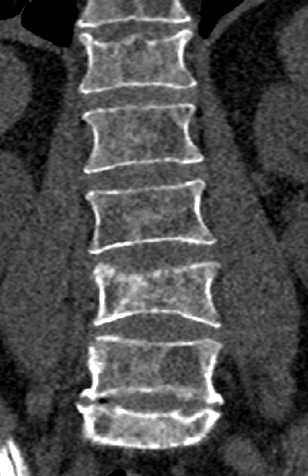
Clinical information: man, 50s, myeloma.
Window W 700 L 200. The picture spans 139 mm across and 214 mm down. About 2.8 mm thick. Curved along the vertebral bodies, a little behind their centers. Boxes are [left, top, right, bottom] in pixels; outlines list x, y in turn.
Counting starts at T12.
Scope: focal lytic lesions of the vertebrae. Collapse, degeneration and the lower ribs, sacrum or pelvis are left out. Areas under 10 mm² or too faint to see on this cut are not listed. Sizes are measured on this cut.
Coronal CT reformat of the spine, conventional image; unenhanced low-dose dual-energy scan.
Vertebrae in view: T12 to L5.
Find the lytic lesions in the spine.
Focal lytic lesion, partly visible, at [118, 0, 136, 15].
Focal lytic lesion, partly visible, at [139, 0, 172, 17].
Focal lytic lesion, 10 x 5 mm, seen as 2 separate areas, of which the first was measured, [127, 43, 146, 56] and [122, 69, 134, 81].
Focal lytic lesion, 8 x 4 mm, at [135, 144, 144, 160].
Focal lytic lesion, 24 x 11 mm, seen as 2 separate areas, of which the first was measured, [159, 108, 183, 159] and [178, 109, 185, 120].
Focal lytic lesion, 21 x 15 mm, at [98, 203, 130, 246].
Focal lytic lesion, 20 x 11 mm, at [172, 191, 195, 233].
Focal lytic lesion, 15 x 6 mm, at [106, 279, 119, 312].
Focal lytic lesion, 7 x 5 mm, at [155, 295, 167, 309].
Focal lytic lesion, 6 x 4 mm, at [119, 364, 129, 372].
Focal lytic lesion, 6 x 4 mm, at [139, 352, 150, 361].
Focal lytic lesion, 21 x 18 mm, outline [174, 346, 191, 346, 193, 348, 199, 363, 199, 381, 198, 377, 195, 376, 192, 381, 182, 387, 176, 384, 164, 383, 159, 371, 167, 361, 164, 359, 166, 353].